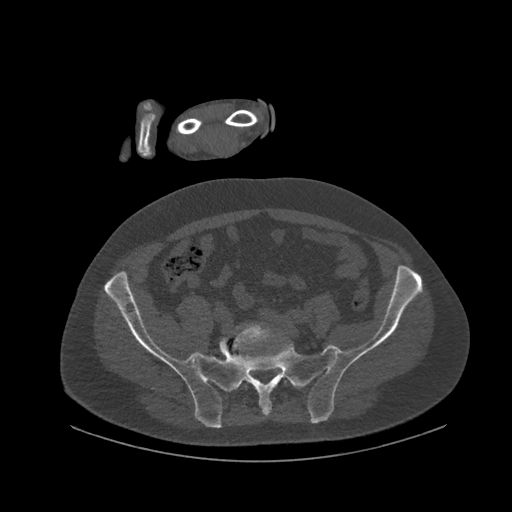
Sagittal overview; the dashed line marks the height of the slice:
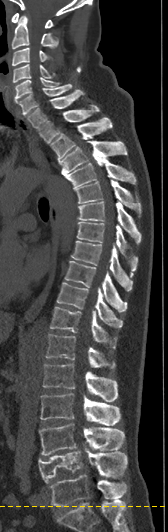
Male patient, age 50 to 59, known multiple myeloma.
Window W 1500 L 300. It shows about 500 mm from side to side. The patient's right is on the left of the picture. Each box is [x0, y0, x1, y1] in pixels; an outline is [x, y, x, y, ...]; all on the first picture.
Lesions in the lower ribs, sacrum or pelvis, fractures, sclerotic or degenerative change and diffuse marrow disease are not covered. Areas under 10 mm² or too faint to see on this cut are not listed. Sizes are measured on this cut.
Top picture: transverse CT image of the body, standard (polyenergetic) image; low-dose, no contrast.
The slice passes through L5.
The vertebra's cross-section is at [233, 325, 266, 347].
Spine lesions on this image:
No lytic lesion was outlined on this cut.